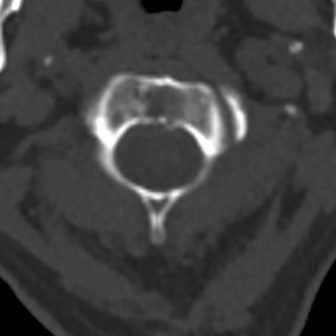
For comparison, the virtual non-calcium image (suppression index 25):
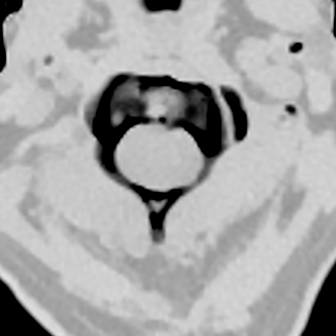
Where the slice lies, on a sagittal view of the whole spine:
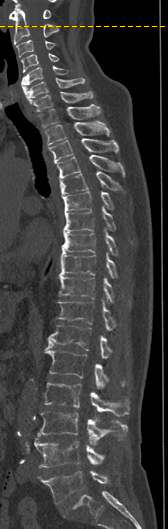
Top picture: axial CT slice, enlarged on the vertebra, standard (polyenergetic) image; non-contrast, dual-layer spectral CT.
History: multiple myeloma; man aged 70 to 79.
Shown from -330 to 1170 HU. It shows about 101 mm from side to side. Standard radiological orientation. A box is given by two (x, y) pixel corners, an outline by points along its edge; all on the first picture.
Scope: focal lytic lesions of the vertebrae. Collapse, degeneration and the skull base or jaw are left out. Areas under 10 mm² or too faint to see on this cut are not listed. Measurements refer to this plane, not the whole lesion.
The slice cuts parts of C1 and C2.
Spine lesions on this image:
- 9 x 8 mm focal osteolytic lesion, at (146, 90)-(174, 117); attenuation near 60 HU.